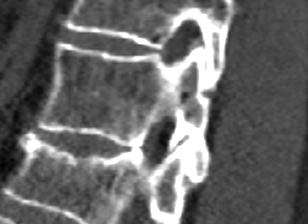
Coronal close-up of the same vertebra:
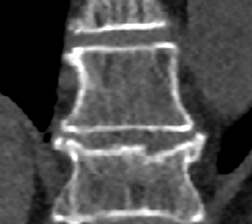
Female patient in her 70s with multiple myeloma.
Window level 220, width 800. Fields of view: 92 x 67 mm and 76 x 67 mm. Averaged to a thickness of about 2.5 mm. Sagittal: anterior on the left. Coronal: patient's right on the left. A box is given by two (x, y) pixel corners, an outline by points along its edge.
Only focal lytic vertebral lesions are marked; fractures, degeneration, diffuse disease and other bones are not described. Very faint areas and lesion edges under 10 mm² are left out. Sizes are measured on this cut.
Two enlarged CT reformats of a vertebra, sagittal then coronal, conventional reconstruction; low-dose, no contrast.
Thoracic spine.
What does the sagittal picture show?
- 14 mm lytic lesion, at (63, 52)-(89, 99); mean about 40 HU.
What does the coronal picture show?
14 mm lytic lesion, at (149, 51)-(167, 98); mean about 40 HU.
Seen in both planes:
The lesion at (63, 52)-(89, 99) (sagittal) is the one at (149, 51)-(167, 98) (coronal): 8 mm front to back, 6 mm side to side, 14 mm tall.